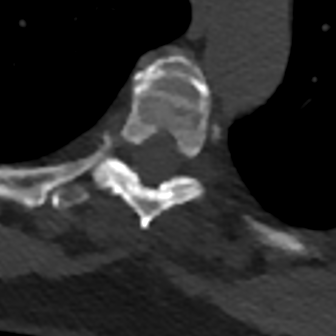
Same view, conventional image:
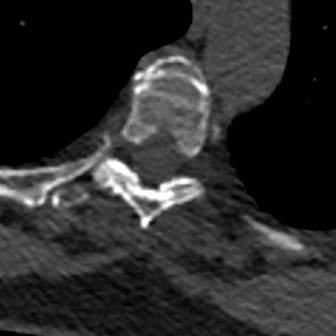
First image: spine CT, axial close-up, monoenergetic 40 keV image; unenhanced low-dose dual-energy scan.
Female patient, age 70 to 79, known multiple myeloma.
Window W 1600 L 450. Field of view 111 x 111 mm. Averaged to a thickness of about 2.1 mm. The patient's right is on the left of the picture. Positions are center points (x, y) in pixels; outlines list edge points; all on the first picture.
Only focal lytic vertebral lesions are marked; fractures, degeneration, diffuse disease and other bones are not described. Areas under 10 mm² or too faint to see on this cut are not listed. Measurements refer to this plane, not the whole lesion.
Thoracic spine.
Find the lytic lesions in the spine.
No lytic lesion was outlined on this cut.